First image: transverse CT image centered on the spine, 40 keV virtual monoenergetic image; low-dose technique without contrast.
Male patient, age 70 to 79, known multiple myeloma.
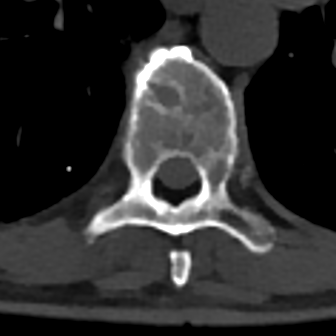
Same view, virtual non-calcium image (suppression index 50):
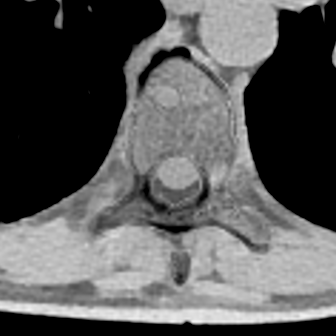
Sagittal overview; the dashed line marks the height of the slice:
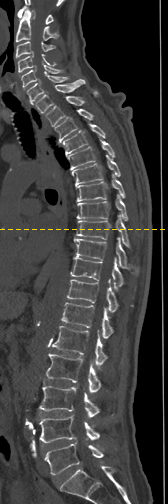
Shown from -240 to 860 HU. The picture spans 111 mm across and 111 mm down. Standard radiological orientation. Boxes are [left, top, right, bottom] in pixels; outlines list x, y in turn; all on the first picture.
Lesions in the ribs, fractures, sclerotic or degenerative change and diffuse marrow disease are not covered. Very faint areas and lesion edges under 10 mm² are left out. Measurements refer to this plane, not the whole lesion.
The slice cuts parts of T7 and T8.
Vertebra: [91, 46, 273, 251].
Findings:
Focal lytic lesion, 10 x 6 mm, at [151, 84, 178, 105]. 5 x 3 mm focal lytic lesion, at [211, 165, 221, 179].
Summary: two focal lytic lesions. Largest: 10 x 6 mm.